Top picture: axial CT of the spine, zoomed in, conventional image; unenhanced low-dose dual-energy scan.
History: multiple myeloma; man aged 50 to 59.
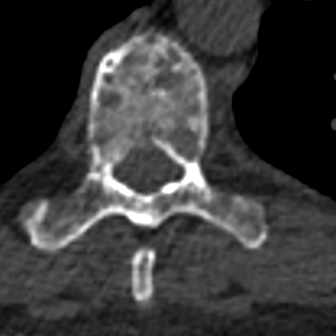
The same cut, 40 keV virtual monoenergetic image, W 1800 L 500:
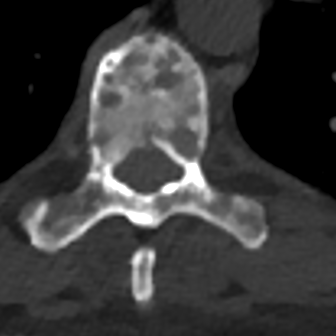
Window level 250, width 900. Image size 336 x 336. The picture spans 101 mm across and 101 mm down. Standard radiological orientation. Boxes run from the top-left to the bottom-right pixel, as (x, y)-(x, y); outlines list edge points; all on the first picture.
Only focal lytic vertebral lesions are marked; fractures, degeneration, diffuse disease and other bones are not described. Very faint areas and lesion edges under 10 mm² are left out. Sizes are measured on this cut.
Region: thoracic spine.
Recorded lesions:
Focal lytic lesion, 0.4 x 0.3 cm, at (95, 134)-(108, 145). Focal lytic lesion, 0.6 x 0.4 cm, seen as 2 separate areas, of which the first was measured, (100, 92)-(118, 107) and (123, 54)-(138, 68). Focal lytic lesion, 1.1 x 0.8 cm, seen as 2 separate areas, of which the first was measured, (168, 125)-(196, 156) and (155, 69)-(180, 88); mean about 80 HU.
Total: three focal lytic lesions. The largest measures 1.1 x 0.8 cm.